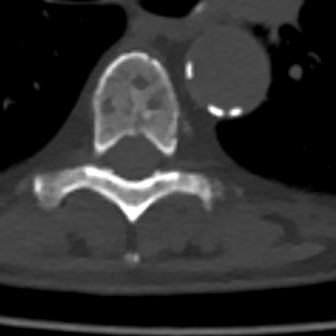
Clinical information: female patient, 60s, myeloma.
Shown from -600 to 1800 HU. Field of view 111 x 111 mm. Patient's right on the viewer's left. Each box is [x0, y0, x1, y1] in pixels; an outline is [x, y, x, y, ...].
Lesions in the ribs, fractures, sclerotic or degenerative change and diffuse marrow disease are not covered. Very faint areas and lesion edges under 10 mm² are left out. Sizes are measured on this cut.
Axial CT slice, enlarged on the vertebra, 40 keV virtual monoenergetic image; low-dose, no contrast.
Region: thoracic spine.
The slice passes through T6.
Recorded lesions:
Focal osteolytic lesion, 5 by 3 mm, at [103, 99, 113, 112].
Focal osteolytic lesion, 6 by 4 mm, at [132, 76, 149, 89].
Focal osteolytic lesion, 5 by 4 mm, at [149, 97, 162, 109].